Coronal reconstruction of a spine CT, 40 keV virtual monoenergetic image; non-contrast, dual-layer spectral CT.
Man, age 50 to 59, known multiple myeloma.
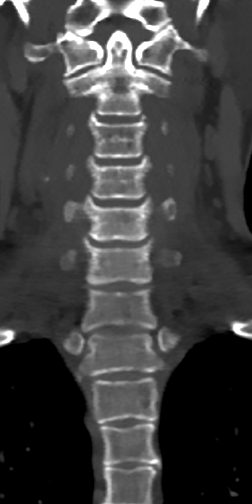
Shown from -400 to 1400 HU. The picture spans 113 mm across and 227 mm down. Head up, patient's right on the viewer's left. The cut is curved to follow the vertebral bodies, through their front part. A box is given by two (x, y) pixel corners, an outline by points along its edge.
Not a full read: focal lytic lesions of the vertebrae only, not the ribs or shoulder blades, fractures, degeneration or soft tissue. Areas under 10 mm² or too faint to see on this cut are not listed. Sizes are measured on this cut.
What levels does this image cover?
Levels shown: C1 to T4.
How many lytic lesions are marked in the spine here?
Two osteolytic lesions.
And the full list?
- 13 mm osteolytic lesion, at (103, 78)-(132, 92).
- 10 mm osteolytic lesion, at (138, 388)-(149, 408).